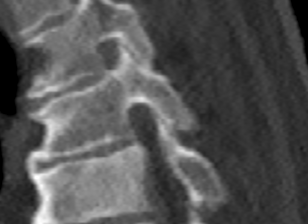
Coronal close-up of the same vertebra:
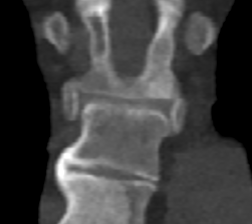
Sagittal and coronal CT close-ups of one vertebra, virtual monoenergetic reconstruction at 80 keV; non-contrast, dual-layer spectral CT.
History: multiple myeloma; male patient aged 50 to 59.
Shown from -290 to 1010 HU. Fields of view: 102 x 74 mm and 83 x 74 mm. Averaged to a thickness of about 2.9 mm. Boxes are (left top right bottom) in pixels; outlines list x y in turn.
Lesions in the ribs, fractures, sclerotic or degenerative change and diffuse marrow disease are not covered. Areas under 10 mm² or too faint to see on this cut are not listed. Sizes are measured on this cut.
Region: thoracic spine.
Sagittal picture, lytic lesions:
No focal lytic lesion is marked on this image.
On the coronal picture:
| Finding | Size | Location |
|---|---|---|
| focal lytic lesion | 8 by 3 mm | (127 190 137 212) |